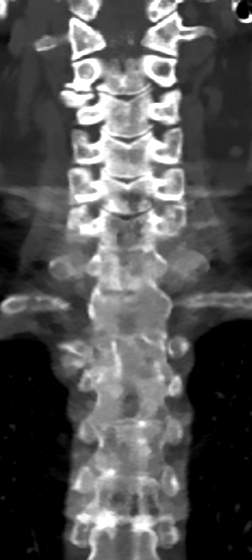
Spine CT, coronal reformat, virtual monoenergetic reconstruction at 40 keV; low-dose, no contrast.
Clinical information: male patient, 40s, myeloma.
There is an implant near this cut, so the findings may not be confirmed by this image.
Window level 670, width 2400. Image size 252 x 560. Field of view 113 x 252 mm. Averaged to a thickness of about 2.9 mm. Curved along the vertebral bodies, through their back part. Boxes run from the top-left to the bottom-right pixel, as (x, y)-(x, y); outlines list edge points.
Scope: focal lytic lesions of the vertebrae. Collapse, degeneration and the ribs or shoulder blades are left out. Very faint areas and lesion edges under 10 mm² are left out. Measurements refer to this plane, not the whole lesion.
Vertebrae in view: C1 to T6.
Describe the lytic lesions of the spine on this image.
| Label | Size on this cut | Position |
|---|---|---|
| lytic lesion | 8 x 6 mm | (123, 194)-(140, 207) |